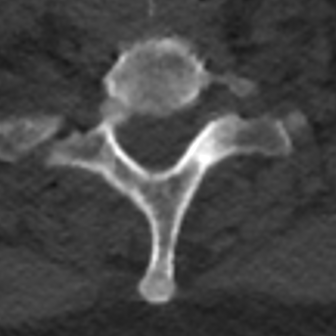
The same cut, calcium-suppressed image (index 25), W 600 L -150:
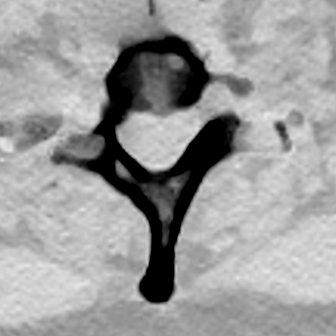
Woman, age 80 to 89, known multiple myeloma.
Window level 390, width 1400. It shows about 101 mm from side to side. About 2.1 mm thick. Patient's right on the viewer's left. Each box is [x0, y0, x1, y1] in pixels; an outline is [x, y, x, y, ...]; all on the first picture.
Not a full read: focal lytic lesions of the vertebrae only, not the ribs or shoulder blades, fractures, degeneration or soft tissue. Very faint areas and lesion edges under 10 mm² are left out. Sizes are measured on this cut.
Top picture: axial CT of the spine, zoomed in, conventional image; low-dose technique without contrast.
Region: cervical and thoracic spine.
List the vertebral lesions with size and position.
No lytic lesion was outlined on this cut.